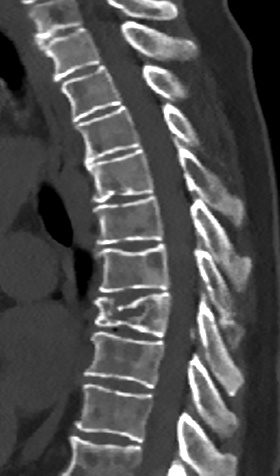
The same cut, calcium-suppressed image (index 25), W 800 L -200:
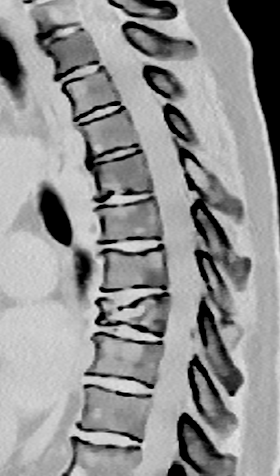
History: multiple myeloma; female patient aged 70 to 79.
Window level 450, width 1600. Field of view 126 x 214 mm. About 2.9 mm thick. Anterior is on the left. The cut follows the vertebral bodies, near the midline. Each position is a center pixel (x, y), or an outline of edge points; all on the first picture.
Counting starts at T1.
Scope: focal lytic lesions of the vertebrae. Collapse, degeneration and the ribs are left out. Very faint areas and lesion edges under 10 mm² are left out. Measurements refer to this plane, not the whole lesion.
First image: sagittal CT reformat of the spine, monoenergetic 40 keV image; non-contrast, dual-layer spectral CT.
Levels shown: T1 to T11.
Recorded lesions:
Osteolytic lesion, 8 x 6 mm, at center (56, 15). Osteolytic lesion, 6 x 4 mm, at center (115, 186). Osteolytic lesion, 15 x 5 mm, at center (196, 174). Osteolytic lesion, 11 x 7 mm, at center (155, 263). Osteolytic lesion, 15 x 5 mm, in 2 parts (size of the first), center (128, 312) and center (148, 318). Osteolytic lesion, 9 x 7 mm, at center (132, 351). Partly shown osteolytic lesion, at center (78, 470). Osteolytic lesion, 7 x 5 mm, at center (90, 459).
Summary: eight osteolytic lesions.